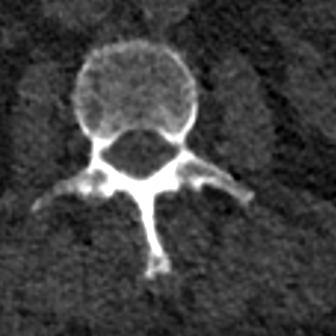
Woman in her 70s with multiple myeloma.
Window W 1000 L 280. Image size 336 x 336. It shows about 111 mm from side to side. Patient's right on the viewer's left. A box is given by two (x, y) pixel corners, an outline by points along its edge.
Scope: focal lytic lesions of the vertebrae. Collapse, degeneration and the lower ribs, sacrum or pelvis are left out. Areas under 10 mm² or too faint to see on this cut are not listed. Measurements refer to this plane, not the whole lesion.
Spine CT, axial close-up, conventional image; non-contrast, dual-layer spectral CT.
Region: lumbar spine.
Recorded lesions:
Lytic lesion, 9 mm, at (86, 100)-(102, 128).